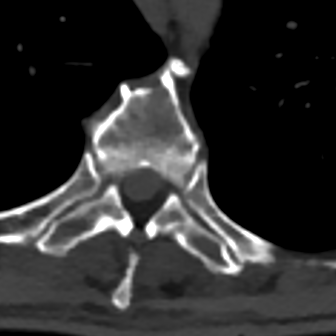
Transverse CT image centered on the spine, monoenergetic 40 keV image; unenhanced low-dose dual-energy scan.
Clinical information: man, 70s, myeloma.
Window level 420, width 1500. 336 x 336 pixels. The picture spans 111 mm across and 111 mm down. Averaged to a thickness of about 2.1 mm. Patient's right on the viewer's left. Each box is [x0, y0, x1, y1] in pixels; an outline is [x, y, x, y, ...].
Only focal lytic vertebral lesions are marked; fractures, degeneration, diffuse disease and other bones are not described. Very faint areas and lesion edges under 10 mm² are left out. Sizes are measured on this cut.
The slice lies in the thoracic spine.
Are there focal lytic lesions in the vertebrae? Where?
No lytic lesion was outlined on this cut.